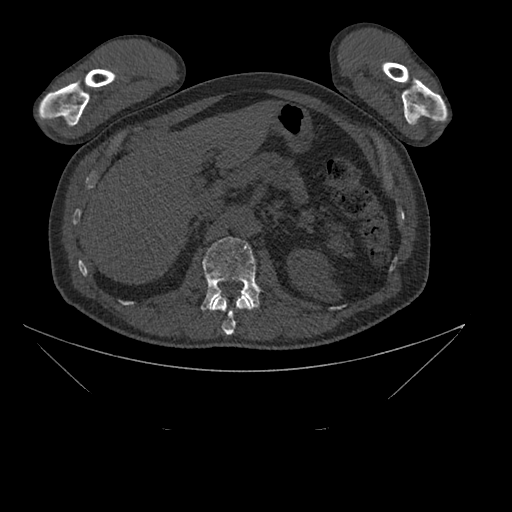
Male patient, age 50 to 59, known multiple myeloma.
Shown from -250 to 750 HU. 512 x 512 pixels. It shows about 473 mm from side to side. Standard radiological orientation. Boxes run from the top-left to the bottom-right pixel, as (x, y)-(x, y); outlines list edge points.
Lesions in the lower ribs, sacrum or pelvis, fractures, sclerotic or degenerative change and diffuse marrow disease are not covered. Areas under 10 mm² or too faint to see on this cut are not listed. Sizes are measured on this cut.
Transverse CT image of the body, conventional image; non-contrast, dual-layer spectral CT.
The slice lies in the lumbar spine.
The slice cuts parts of L1 and L2.
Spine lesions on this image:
- Lytic lesion, 9 x 7 mm, at (206, 265)-(213, 273).
- Lytic lesion, 28 x 10 mm, at (235, 242)-(252, 269).